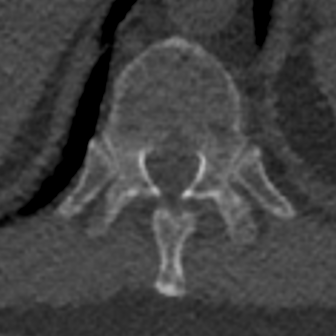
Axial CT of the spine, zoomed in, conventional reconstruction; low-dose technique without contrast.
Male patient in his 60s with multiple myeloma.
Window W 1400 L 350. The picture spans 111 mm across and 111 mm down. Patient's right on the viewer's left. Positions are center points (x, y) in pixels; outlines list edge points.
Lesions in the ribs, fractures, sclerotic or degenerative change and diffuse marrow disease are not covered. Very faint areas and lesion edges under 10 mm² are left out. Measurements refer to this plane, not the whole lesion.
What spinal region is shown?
Thoracic spine.
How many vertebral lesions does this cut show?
Two focal osteolytic lesions.
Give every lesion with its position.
- 5 x 3 mm focal osteolytic lesion, at center (206, 73).
- 7 x 4 mm focal osteolytic lesion, at center (220, 131).